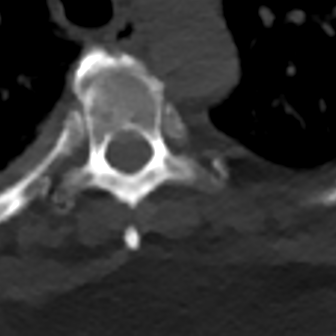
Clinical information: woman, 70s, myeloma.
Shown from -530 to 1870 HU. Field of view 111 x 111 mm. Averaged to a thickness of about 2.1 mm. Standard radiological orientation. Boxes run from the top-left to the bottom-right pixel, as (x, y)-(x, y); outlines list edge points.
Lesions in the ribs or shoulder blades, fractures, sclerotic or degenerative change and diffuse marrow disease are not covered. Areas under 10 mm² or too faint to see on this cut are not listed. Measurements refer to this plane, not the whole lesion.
Axial CT slice, enlarged on the vertebra, 40 keV virtual monoenergetic image; unenhanced low-dose dual-energy scan.
The slice lies in the thoracic spine.
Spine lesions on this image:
No focal lytic lesion is marked on this image.